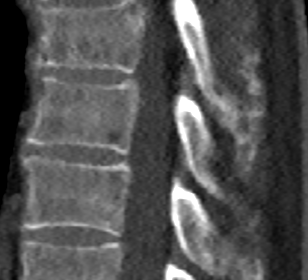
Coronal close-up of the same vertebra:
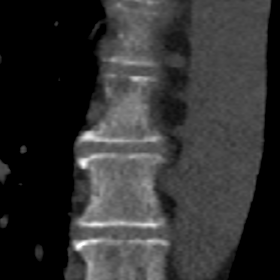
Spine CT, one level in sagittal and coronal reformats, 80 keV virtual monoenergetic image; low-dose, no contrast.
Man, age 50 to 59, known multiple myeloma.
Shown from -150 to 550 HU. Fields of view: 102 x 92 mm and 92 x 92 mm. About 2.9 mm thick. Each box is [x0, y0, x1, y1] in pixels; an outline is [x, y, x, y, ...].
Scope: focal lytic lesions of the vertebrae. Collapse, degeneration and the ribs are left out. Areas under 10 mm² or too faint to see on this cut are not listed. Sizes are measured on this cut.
Region: thoracic spine.
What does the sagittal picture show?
| Finding | Size | Location |
|---|---|---|
| lytic lesion | 4 x 3 mm | [54, 42, 64, 54] |
| lytic lesion | 5 x 4 mm | [56, 16, 67, 27] |
| lytic lesion | 4 x 4 mm | [77, 40, 88, 52] |
| lytic lesion | 5 x 2 mm | [36, 79, 43, 94] |
| lytic lesion | 5 x 4 mm | [107, 132, 120, 143] |
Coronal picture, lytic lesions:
| Label | Size on this cut | Position |
|---|---|---|
| lytic lesion | 7 x 5 mm | [112, 76, 132, 92] |
| lytic lesion | 5 x 4 mm | [106, 247, 119, 261] |
| lytic lesion | partly shown | [135, 267, 146, 279] |
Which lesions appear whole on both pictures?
The lesion at [36, 79, 43, 94] (sagittal) is the one at [112, 76, 132, 92] (coronal): 2 mm front to back, 7 mm side to side, 5 mm tall.